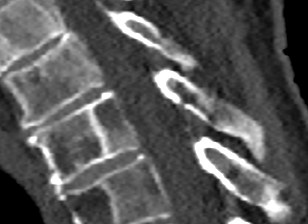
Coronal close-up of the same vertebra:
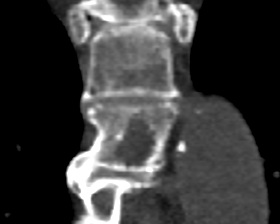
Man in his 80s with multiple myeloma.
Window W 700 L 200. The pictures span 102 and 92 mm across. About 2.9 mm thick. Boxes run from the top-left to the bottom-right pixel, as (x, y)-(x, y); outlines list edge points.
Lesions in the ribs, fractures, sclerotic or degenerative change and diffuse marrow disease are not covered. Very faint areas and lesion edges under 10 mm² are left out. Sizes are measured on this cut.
Sagittal and coronal CT close-ups of one vertebra, standard (polyenergetic) image; non-contrast, dual-layer spectral CT.
Region: thoracic spine.
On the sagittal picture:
| Finding | Size | Location |
|---|---|---|
| lytic lesion | 18 x 13 mm, attenuation near 40 HU | (49, 133)-(100, 173) |
| lytic lesion | 11 x 9 mm, attenuation near 40 HU | (96, 99)-(123, 128) |
| lytic lesion | partly visible, attenuation near -10 HU | (69, 187)-(110, 223) |
| lytic lesion | 11 x 4 mm | (141, 165)-(160, 194) |
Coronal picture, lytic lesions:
| Finding | Size | Location |
|---|---|---|
| lytic lesion | 16 x 11 mm, attenuation near 30 HU | (114, 119)-(154, 165) |
| lytic lesion | 9 x 6 mm, attenuation near 60 HU | (93, 190)-(110, 216) |
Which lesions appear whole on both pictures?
The lesion at (49, 133)-(100, 173) (sagittal) is the one at (114, 119)-(154, 165) (coronal): 17 mm front to back, 13 mm side to side, 15 mm tall.